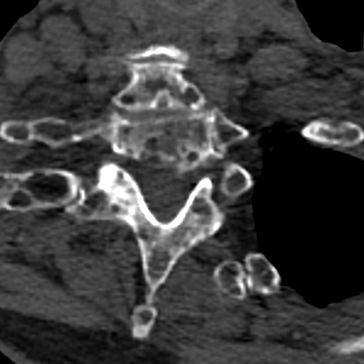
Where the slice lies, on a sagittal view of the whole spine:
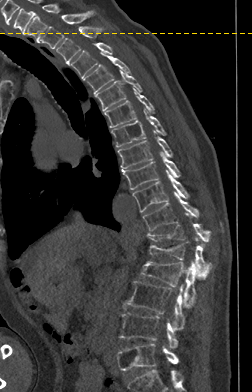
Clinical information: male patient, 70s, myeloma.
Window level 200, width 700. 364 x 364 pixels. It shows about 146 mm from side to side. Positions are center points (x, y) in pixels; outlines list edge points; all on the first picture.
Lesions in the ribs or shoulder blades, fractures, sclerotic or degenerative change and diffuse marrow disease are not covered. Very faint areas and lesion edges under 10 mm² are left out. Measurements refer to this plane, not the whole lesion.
First image: spine CT, axial close-up, conventional reconstruction; low-dose technique without contrast.
Levels in the slice: C6, C7, T1, T2 and T3.
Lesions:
[{"label": "focal lytic lesion", "size": "6 x 4 mm", "location": "center (128, 99)"},
{"label": "focal lytic lesion", "size": "9 x 5 mm", "location": "center (155, 85)"},
{"label": "focal lytic lesion", "size": "7 x 6 mm", "location": "center (188, 96)"},
{"label": "focal lytic lesion", "size": "6 x 5 mm", "location": "center (151, 143)"},
{"label": "focal lytic lesion", "size": "6 x 3 mm", "location": "center (201, 209)"}]